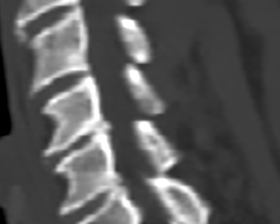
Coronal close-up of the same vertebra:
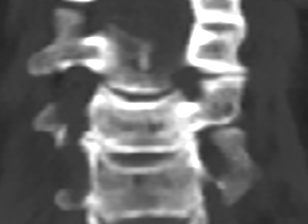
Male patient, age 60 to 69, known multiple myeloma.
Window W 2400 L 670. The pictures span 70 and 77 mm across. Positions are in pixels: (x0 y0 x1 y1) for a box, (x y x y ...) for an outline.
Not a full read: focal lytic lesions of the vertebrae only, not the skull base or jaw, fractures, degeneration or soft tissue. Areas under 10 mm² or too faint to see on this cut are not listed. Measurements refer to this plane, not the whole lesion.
Sagittal and coronal CT close-ups of one vertebra, virtual monoenergetic reconstruction at 40 keV; low-dose, no contrast.
Region: cervical spine.
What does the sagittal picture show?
No lytic lesion is recorded on this cut.
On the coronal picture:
No focal lytic lesion is marked on this image.